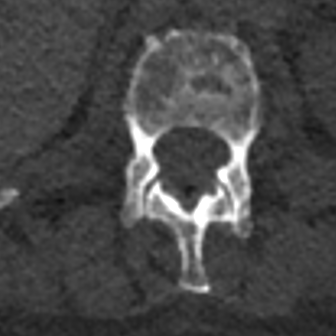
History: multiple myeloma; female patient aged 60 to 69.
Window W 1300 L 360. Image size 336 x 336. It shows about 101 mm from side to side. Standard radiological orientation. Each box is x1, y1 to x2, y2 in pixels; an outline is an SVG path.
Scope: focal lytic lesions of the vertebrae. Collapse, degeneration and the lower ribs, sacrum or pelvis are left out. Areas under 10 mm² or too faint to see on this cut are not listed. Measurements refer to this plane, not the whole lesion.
Transverse CT image centered on the spine, standard (polyenergetic) image; low-dose, no contrast.
Thoracic and lumbar spine.
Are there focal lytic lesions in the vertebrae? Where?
1.2 x 0.8 cm osteolytic lesion, at x1=146 y1=57 x2=175 y2=95. Osteolytic lesion, 1.0 x 0.5 cm, outline M212 41L226 46L236 56V60L226 61L221 51L206 54L203 50Z.
Total: two osteolytic lesions. Largest: 1.2 x 0.8 cm.